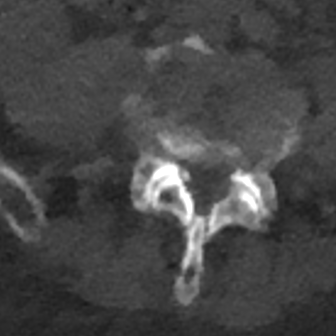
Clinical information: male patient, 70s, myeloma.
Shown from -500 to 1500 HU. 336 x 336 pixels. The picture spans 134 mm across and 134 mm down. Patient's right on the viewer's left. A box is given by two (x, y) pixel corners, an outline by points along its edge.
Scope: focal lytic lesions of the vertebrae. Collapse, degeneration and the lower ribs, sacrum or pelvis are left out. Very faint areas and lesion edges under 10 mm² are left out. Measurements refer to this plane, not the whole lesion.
Spine CT, axial close-up, 40 keV virtual monoenergetic image; non-contrast, dual-layer spectral CT.
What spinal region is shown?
Region: lumbar spine.
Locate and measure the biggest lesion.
No focal lytic lesion is marked on this image.